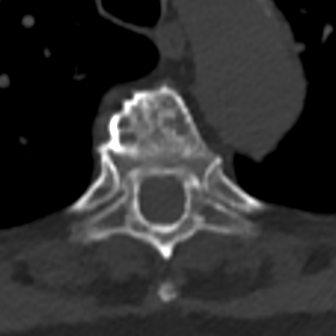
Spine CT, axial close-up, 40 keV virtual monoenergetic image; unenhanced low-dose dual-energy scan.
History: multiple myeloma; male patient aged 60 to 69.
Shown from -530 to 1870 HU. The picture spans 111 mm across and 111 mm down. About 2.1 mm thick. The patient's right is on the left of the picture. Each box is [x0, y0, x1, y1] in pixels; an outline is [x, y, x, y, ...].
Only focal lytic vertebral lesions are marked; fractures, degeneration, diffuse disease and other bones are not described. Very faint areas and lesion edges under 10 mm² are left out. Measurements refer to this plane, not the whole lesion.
Thoracic spine.
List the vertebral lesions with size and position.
6 x 3 mm osteolytic lesion, at [119, 132, 136, 142]. Osteolytic lesion, 8 x 6 mm, seen as 2 separate areas, of which the first was measured, [167, 111, 186, 134] and [162, 98, 174, 107].
Total: two osteolytic lesions. The largest measures 8 x 6 mm.